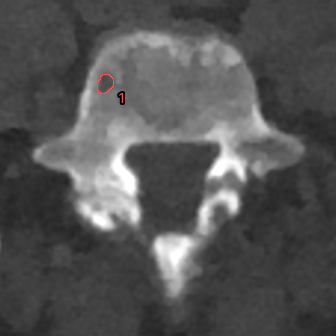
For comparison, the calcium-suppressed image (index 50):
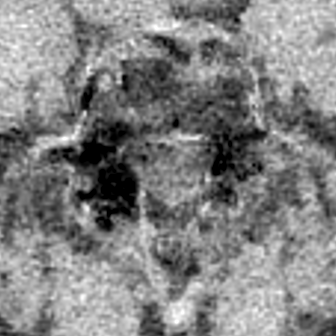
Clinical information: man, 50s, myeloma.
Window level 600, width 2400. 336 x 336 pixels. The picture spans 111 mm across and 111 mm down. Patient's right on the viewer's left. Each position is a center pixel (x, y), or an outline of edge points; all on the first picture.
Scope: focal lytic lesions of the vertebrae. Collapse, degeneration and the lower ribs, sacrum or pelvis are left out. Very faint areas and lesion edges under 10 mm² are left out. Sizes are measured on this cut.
Top picture: axial CT slice, enlarged on the vertebra, 40 keV virtual monoenergetic image; low-dose technique without contrast.
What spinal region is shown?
The slice lies in the lumbar spine.
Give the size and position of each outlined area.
1. 6 x 5 mm lytic lesion, at center (105, 83).